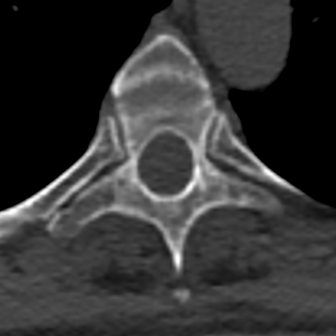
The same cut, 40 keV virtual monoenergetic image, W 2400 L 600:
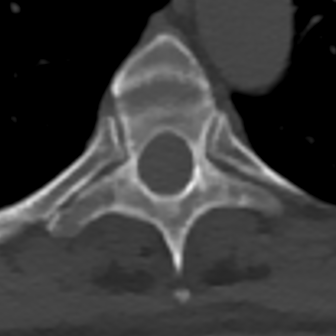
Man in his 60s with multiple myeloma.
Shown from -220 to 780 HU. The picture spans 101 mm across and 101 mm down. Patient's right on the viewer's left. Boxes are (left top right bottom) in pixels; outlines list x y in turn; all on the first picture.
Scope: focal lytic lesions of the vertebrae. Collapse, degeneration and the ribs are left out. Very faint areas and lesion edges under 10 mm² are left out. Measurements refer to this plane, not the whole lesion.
Top picture: axial CT slice, enlarged on the vertebra, conventional image; low-dose technique without contrast.
Thoracic spine.
The slice cuts parts of T4 and T5.
Vertebra: (47 97 276 267).
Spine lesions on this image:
No lytic lesion was outlined on this cut.